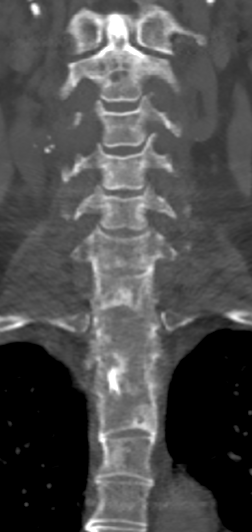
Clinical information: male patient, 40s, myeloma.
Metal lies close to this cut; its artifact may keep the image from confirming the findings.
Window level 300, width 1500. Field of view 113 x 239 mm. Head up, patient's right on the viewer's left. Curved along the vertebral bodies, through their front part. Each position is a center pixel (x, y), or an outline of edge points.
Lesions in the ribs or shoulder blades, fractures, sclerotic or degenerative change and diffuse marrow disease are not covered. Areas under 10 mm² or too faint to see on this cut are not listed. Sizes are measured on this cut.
Coronal CT reformat of the spine, standard (polyenergetic) image; low-dose technique without contrast.
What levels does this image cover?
The image shows C1 to T6.
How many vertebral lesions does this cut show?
One osteolytic lesion.
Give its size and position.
8 x 4 mm osteolytic lesion, at center (118, 76).